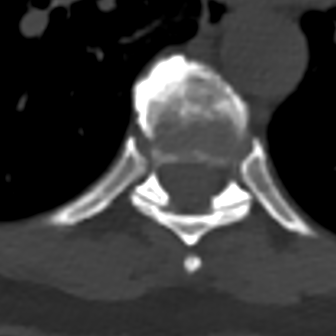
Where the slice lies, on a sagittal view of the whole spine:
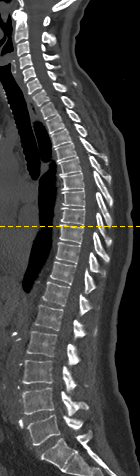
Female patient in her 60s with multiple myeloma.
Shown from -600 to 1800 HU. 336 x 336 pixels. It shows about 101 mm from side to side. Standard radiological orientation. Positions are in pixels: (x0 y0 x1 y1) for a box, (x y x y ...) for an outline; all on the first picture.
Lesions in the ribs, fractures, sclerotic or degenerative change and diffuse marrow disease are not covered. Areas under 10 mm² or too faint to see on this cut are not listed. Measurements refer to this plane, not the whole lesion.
Top picture: axial CT of the spine, zoomed in, monoenergetic 40 keV image; unenhanced low-dose dual-energy scan.
Levels in the slice: T8 and T9.
Spine lesions on this image:
No lytic lesion was outlined on this cut.